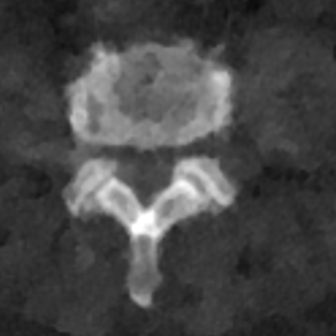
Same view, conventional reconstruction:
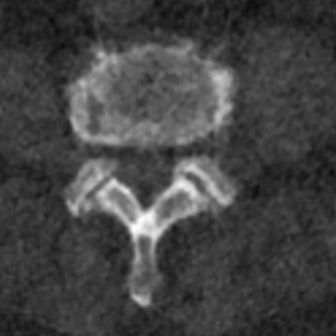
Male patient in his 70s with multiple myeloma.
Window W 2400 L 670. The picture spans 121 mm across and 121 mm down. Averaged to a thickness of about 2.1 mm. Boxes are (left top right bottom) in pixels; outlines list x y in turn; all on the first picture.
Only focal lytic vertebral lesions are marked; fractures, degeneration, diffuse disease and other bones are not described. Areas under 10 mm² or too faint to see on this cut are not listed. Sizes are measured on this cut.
First image: spine CT, axial close-up, 40 keV virtual monoenergetic image; low-dose technique without contrast.
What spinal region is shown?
The slice lies in the lumbar spine.
The vertebra's cross-section is at (65 42 235 307).
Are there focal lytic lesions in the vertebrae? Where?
No lytic lesion is recorded on this cut.